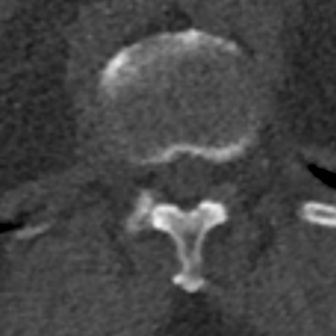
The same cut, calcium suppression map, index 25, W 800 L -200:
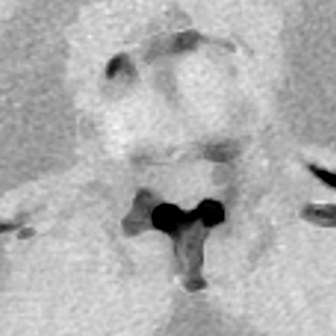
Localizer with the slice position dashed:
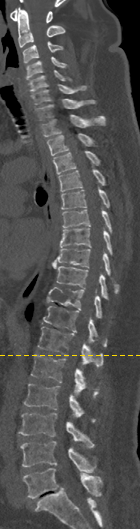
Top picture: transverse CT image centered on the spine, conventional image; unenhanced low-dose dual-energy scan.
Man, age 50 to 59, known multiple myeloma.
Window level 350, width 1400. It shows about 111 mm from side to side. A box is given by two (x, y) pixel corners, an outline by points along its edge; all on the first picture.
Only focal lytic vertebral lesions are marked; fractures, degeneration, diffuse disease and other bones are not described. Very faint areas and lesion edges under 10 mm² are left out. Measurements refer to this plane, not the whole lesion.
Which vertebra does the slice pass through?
The slice cuts parts of T12 and L1.
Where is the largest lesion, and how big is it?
No lytic lesion was outlined on this cut.